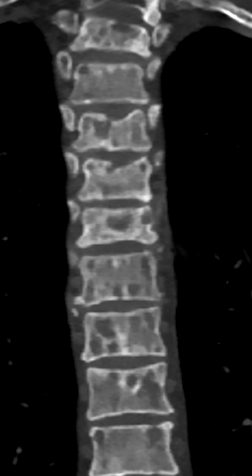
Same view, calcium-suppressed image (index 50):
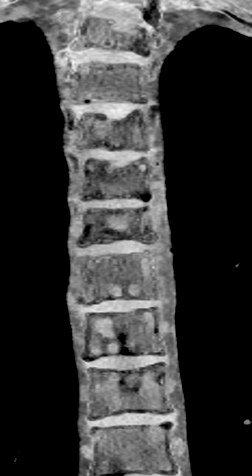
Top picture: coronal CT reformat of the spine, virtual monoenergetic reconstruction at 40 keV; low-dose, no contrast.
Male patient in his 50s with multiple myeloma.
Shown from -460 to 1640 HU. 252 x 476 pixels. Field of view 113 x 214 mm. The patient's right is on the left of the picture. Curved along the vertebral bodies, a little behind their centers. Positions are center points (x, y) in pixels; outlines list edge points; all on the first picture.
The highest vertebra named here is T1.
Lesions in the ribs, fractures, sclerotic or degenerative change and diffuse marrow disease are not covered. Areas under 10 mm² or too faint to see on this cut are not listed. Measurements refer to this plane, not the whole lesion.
The image shows T1 to T10.
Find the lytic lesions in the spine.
1.5 x 1.2 cm focal lytic lesion, seen as 2 separate areas, of which the first was measured, center (127, 18) and center (134, 2). 0.7 x 0.2 cm focal lytic lesion, at center (99, 34). Focal lytic lesion, 0.6 x 0.3 cm, at center (84, 68). 1.0 x 0.8 cm focal lytic lesion, at center (102, 128). Focal lytic lesion, 0.8 x 0.4 cm, at center (135, 131). Focal lytic lesion, 1.1 x 0.6 cm, at center (107, 188). Focal lytic lesion, 1.0 x 0.7 cm, at center (119, 223). Focal lytic lesion, 0.6 x 0.5 cm, at center (146, 217). Focal lytic lesion, 0.9 x 0.4 cm, at center (89, 290). Focal lytic lesion, 0.5 x 0.4 cm, at center (116, 290). Focal lytic lesion, 0.6 x 0.5 cm, at center (134, 290). Focal lytic lesion, 1.0 x 0.4 cm, at center (146, 268). Focal lytic lesion, 1.0 x 0.7 cm, seen as 2 separate areas, of which the first was measured, center (105, 327) and center (95, 344). 0.5 x 0.4 cm focal lytic lesion, at center (113, 347). 0.7 x 0.4 cm focal lytic lesion, at center (134, 324). Focal lytic lesion, 0.8 x 0.3 cm, at center (149, 321). Focal lytic lesion, 1.6 x 1.1 cm, seen as 2 separate areas, of which the first was measured, outline (148, 372) (153, 373) (150, 378) (157, 383) (162, 390) (158, 397) (158, 405) (156, 407) (153, 407) (150, 404) (150, 397) (148, 395) (137, 395) (141, 387) (141, 381) and center (131, 380). Focal lytic lesion, 0.8 x 0.4 cm, at center (98, 437). 1.2 x 0.8 cm focal lytic lesion, at center (155, 439).
Total: 19 focal lytic lesions.